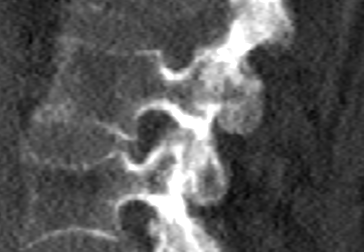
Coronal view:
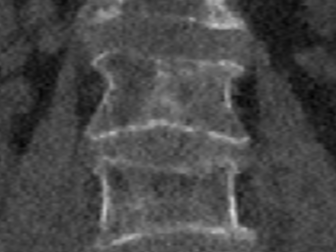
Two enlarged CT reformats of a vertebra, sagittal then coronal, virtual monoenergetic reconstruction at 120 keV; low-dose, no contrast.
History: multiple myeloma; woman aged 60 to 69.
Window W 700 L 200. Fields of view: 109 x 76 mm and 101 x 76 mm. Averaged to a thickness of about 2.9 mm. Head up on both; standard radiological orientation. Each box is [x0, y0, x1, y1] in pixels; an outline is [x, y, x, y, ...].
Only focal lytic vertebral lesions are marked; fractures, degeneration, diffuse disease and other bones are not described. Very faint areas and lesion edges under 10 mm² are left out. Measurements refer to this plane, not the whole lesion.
The pictures show the lumbar spine.
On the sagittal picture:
26 x 21 mm lytic lesion, outline [81, 47, 100, 50, 107, 56, 144, 57, 149, 63, 152, 91, 145, 97, 135, 96, 118, 82, 111, 88, 111, 120, 98, 118, 96, 112, 105, 105, 109, 95, 95, 94, 84, 83, 80, 71, 71, 68].
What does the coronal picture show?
Lytic lesion, 22 x 14 mm, outline [116, 53, 153, 65, 153, 75, 144, 82, 140, 92, 136, 96, 130, 95, 125, 100, 127, 124, 117, 124, 113, 115, 116, 105, 122, 100, 122, 86, 119, 83, 119, 75, 107, 66, 107, 62, 110, 56].
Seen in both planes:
Sagittal [71, 47, 153, 121] matches coronal [107, 53, 153, 124]; AP 25 mm, transverse 14 mm, craniocaudal 22 mm.